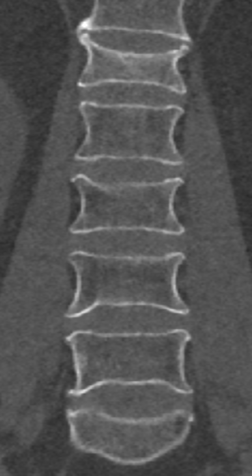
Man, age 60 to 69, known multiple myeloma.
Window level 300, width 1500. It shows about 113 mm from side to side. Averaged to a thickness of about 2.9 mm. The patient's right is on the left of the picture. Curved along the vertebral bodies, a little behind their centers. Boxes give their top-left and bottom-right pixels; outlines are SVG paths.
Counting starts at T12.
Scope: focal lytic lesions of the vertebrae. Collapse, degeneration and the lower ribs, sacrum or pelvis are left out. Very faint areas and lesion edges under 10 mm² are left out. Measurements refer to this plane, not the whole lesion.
Spine CT, coronal reformat, standard (polyenergetic) image; unenhanced low-dose dual-energy scan.
The image shows T12 to L5.
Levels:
T12: x1=77 y1=0 x2=189 y2=39
L1: x1=79 y1=34 x2=188 y2=93
L2: x1=75 y1=101 x2=183 y2=164
L3: x1=69 y1=175 x2=183 y2=234
L4: x1=65 y1=251 x2=188 y2=317
L5: x1=66 y1=329 x2=192 y2=395
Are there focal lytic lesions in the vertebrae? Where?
Focal osteolytic lesion, 10 by 5 mm, at x1=92 y1=114 x2=103 y2=134. Focal osteolytic lesion, 14 by 10 mm, outline M93 192H103L104 195L115 199L98 205L97 210L99 212L103 210L101 214H94L85 208L89 202L86 196Z. Focal osteolytic lesion, 8 by 3 mm, at x1=134 y1=216 x2=151 y2=222. Focal osteolytic lesion, 5 by 4 mm, at x1=158 y1=199 x2=166 y2=207. Focal osteolytic lesion, 11 by 6 mm, at x1=82 y1=273 x2=96 y2=297. 13 by 7 mm focal osteolytic lesion, at x1=137 y1=265 x2=165 y2=280. Focal osteolytic lesion, 6 by 3 mm, at x1=165 y1=365 x2=176 y2=372.
In all, seven focal osteolytic lesions on this image.